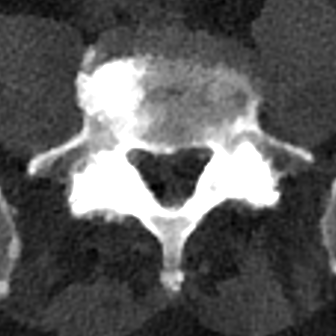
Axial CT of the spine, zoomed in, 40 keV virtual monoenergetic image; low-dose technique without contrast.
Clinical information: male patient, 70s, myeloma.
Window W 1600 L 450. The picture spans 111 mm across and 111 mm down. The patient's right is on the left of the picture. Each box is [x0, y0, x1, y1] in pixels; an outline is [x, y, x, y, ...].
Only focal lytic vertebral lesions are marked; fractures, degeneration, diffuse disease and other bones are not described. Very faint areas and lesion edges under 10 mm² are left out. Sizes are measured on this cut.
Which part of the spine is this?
The slice lies in the lumbar spine.
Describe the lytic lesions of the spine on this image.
No focal lytic lesion is marked on this image.